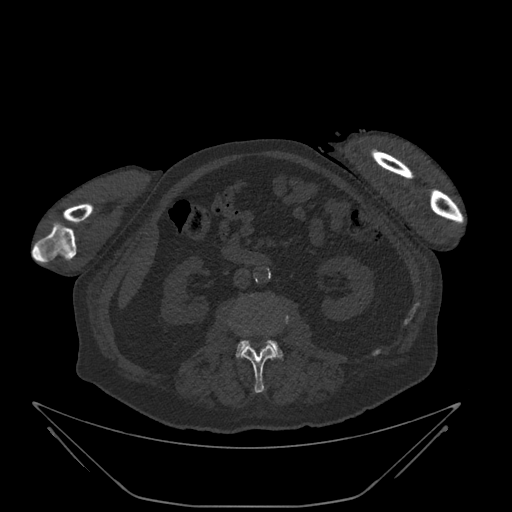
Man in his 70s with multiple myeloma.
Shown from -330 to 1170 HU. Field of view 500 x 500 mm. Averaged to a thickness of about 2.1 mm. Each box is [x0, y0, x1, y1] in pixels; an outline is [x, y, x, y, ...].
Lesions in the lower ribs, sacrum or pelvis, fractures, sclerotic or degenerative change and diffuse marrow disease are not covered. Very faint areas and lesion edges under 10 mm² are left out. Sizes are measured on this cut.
CT, axial slice, full field of view, standard (polyenergetic) image; low-dose, no contrast.
The slice lies in the lumbar spine.
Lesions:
No lytic lesion is recorded on this cut.